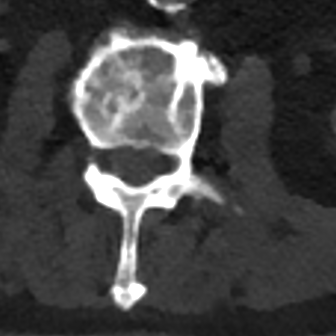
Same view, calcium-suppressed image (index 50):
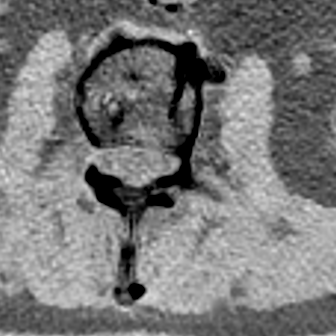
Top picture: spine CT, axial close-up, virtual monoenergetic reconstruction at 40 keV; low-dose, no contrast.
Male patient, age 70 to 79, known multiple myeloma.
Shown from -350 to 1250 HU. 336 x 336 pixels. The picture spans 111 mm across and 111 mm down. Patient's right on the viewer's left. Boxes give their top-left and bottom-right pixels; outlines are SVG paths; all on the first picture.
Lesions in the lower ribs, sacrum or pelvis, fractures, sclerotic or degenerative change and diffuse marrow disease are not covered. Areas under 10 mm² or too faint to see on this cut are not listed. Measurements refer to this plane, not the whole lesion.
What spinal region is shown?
Region: lumbar spine.
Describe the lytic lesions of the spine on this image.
No lytic lesion is recorded on this cut.